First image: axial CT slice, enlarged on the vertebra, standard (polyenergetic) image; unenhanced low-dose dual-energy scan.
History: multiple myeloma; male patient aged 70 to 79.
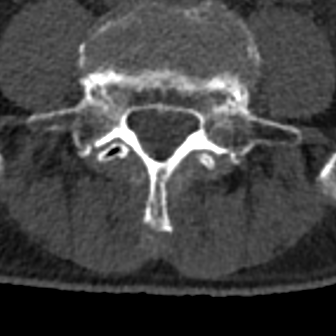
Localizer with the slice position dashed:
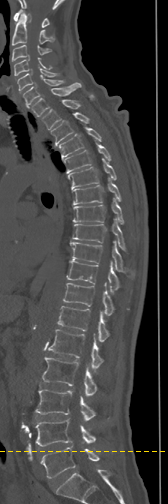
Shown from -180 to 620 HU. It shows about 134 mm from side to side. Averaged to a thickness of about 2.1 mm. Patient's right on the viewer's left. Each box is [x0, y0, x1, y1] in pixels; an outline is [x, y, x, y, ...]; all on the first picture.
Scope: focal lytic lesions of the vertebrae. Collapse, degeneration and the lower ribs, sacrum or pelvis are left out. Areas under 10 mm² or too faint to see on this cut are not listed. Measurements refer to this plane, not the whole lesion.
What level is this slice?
The slice cuts parts of L4 and L5.
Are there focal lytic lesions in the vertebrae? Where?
No lytic lesion is recorded on this cut.